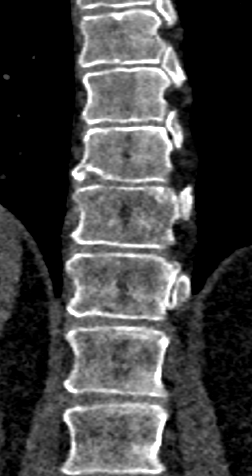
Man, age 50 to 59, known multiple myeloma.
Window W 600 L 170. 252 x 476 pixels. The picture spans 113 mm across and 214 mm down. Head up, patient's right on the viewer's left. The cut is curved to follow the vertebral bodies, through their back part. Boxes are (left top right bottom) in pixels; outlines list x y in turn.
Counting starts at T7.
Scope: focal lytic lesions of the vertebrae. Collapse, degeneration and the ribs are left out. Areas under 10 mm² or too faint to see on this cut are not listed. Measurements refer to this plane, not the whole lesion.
Coronal reconstruction of a spine CT, conventional reconstruction; non-contrast, dual-layer spectral CT.
The image shows T7 to L2.
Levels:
T7: (77 0 154 7); T8: (79 9 165 66); T9: (83 67 169 123); T10: (72 128 171 181); T11: (71 185 178 247); T12: (66 253 180 319); L1: (64 326 169 395); L2: (62 404 167 474)
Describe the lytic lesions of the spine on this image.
| Label | Size on this cut | Position |
|---|---|---|
| focal lytic lesion | 9 x 6 mm | (118 204 130 223) |